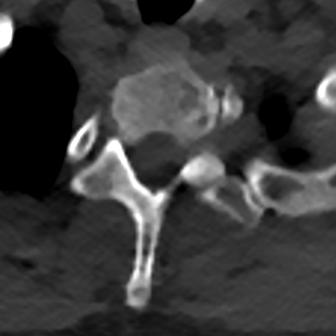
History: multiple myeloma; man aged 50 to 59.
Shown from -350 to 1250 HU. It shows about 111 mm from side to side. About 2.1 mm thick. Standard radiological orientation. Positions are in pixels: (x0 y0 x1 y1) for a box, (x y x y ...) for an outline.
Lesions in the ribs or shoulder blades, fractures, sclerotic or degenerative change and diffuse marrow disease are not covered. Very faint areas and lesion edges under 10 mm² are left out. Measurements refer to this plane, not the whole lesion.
Transverse CT image centered on the spine, virtual monoenergetic reconstruction at 40 keV; non-contrast, dual-layer spectral CT.
Region: thoracic spine.
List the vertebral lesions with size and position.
[{"label": "osteolytic lesion", "size": "14 by 9 mm", "location": "outline (167 72 172 72 175 77 182 78 198 91 199 94 195 96 193 106 178 108 186 91 175 88 174 84 168 81 164 84 163 76)"}]